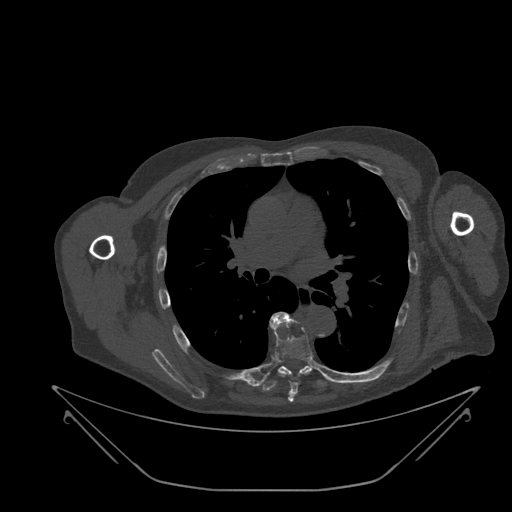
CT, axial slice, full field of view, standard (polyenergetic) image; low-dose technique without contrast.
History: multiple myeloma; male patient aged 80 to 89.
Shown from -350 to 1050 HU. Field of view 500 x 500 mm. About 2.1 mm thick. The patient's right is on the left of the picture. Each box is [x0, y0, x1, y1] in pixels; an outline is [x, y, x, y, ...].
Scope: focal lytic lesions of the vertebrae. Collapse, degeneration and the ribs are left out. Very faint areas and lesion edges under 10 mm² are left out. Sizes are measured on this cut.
The slice lies in the thoracic spine.
Recorded lesions:
Osteolytic lesion, 28 mm, at [276, 324, 304, 339].
Osteolytic lesion, 7 mm, at [276, 347, 281, 353].
Osteolytic lesion, 11 mm, at [279, 354, 289, 359].
Osteolytic lesion, 12 mm, at [302, 340, 307, 351].